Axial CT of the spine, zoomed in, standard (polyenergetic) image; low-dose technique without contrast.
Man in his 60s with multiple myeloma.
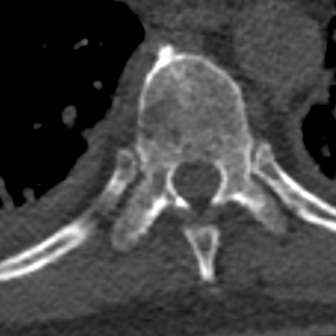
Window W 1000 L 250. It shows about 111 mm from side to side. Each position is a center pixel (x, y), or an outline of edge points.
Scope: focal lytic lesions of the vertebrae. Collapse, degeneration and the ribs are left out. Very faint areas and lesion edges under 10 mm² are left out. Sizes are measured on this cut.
Thoracic spine.
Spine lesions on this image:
[{"label": "lytic lesion", "size": "17 x 8 mm", "location": "in 2 parts (size of the first), outline (169, 97) (174, 97) (178, 101) (178, 107) (169, 111) (166, 119) (162, 120) (152, 131) (151, 137) (139, 134) (138, 128) (145, 125) (144, 110) (157, 100) (165, 100) and center (175, 136)"},
{"label": "lytic lesion", "size": "6 x 3 mm", "location": "center (158, 180)"}]